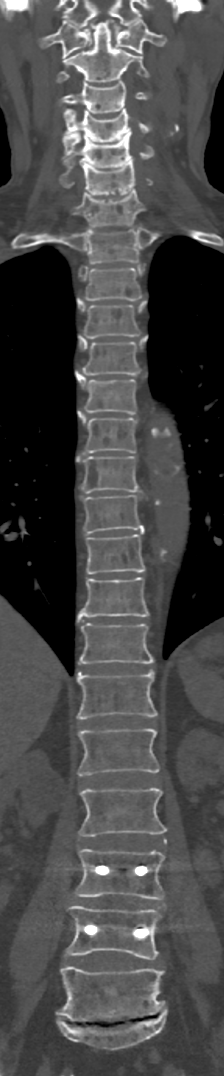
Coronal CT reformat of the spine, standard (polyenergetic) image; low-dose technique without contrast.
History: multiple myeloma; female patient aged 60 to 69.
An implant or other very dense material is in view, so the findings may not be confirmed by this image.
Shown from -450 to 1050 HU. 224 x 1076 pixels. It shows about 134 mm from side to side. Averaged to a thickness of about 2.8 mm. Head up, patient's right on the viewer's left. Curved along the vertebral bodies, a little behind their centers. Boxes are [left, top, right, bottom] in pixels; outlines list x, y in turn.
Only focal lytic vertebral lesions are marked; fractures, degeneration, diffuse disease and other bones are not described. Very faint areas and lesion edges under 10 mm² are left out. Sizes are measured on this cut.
Vertebrae in view: C1 to L5.
Levels:
C1: [39, 19, 166, 57]; C2: [56, 22, 149, 82]; C3: [59, 81, 149, 113]; C4: [64, 109, 150, 141]; C5: [62, 131, 153, 167]; C6: [59, 158, 152, 194]; C7: [72, 189, 144, 227]; T1: [87, 229, 138, 263]; T2: [85, 268, 141, 300]; T3: [84, 305, 139, 338]; T4: [83, 342, 139, 375]; T5: [84, 379, 136, 414]; T6: [84, 418, 136, 452]; T7: [81, 458, 138, 492]; T8: [83, 496, 142, 532]; T9: [86, 534, 144, 573]; T10: [78, 578, 149, 618]; T11: [80, 623, 153, 663]; T12: [76, 672, 156, 718]; L1: [78, 729, 158, 775]; L2: [80, 788, 166, 836]; L3: [75, 849, 163, 898]; L4: [66, 906, 161, 958]; L5: [57, 967, 163, 1020]
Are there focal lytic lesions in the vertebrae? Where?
| Label | Size on this cut | Position |
|---|---|---|
| focal lytic lesion | 0.4 x 0.3 cm | [106, 123, 111, 128] |
| focal lytic lesion | 0.6 x 0.4 cm | [95, 150, 101, 158] |
| focal lytic lesion | 0.6 x 0.3 cm | [84, 198, 89, 206] |
| focal lytic lesion | 0.5 x 0.4 cm | [92, 206, 98, 212] |
| focal lytic lesion | 0.6 x 0.4 cm | [116, 206, 122, 213] |
| focal lytic lesion | 0.6 x 0.4 cm | [125, 288, 132, 296] |
| focal lytic lesion | 0.6 x 0.3 cm | [93, 314, 97, 322] |
| focal lytic lesion | 0.7 x 0.5 cm | [112, 310, 122, 318] |
| focal lytic lesion | 0.7 x 0.3 cm | [94, 424, 99, 435] |
| focal lytic lesion | 0.5 x 0.3 cm | [103, 438, 108, 445] |
| focal lytic lesion | 0.8 x 0.6 cm | [117, 426, 127, 438] |
| focal lytic lesion | 1.7 x 0.6 cm, mean about 0 HU | [87, 460, 97, 487] |
| focal lytic lesion | 1.2 x 0.7 cm | [122, 545, 134, 564] |
| focal lytic lesion | 0.5 x 0.3 cm | [142, 653, 148, 659] |
| focal lytic lesion | 0.7 x 0.3 cm | [88, 686, 93, 696] |
| focal lytic lesion | 0.6 x 0.5 cm | [145, 885, 152, 893] |
| focal lytic lesion | 0.7 x 0.6 cm | [80, 934, 89, 944] |
| focal lytic lesion | 0.5 x 0.3 cm | [91, 984, 97, 989] |